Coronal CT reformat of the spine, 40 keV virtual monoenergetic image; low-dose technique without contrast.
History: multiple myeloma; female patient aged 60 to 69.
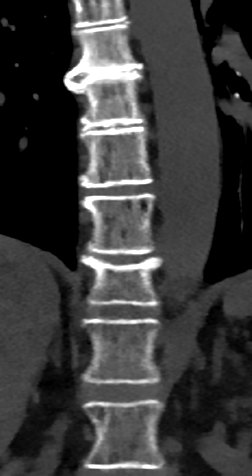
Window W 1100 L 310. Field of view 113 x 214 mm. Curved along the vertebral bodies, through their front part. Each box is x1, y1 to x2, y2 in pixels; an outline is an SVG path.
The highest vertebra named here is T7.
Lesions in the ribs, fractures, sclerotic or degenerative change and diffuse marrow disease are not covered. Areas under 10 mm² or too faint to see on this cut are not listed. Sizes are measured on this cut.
Vertebrae in view: T7 to L2.
Lesions:
Focal lytic lesion, partly visible, at x1=81 y1=0 x2=92 y2=21. 12 x 5 mm focal lytic lesion, at x1=102 y1=142 x2=113 y2=168. Focal lytic lesion, 15 x 6 mm, at x1=104 y1=215 x2=116 y2=246. 5 x 3 mm focal lytic lesion, at x1=121 y1=228 x2=127 y2=237. Focal lytic lesion, 8 x 3 mm, at x1=140 y1=198 x2=146 y2=214. 5 x 3 mm focal lytic lesion, seen as 2 separate areas, of which the first was measured, x1=109 y1=416 x2=117 y2=425 and x1=98 y1=409 x2=104 y2=419. 10 x 4 mm focal lytic lesion, at x1=108 y1=451 x2=130 y2=462.
Total: seven focal lytic lesions.